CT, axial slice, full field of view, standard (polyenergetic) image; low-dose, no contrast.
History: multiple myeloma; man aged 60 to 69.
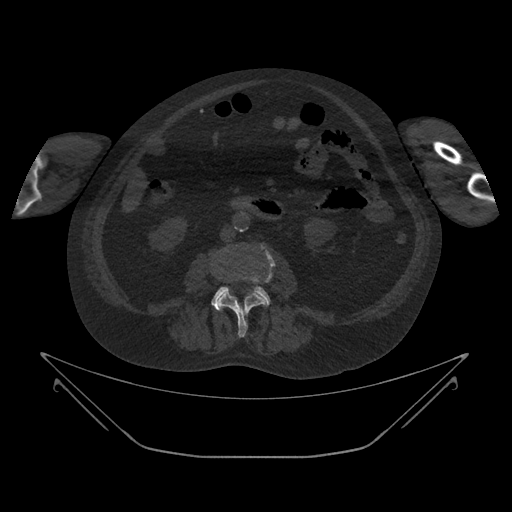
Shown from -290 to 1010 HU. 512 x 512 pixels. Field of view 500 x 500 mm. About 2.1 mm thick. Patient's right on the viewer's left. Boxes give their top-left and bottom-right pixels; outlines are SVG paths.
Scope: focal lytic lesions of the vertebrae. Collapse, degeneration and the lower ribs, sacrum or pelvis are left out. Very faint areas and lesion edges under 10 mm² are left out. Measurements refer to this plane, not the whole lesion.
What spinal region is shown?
The slice lies in the lumbar spine.
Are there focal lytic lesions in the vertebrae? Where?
No lytic lesion was outlined on this cut.